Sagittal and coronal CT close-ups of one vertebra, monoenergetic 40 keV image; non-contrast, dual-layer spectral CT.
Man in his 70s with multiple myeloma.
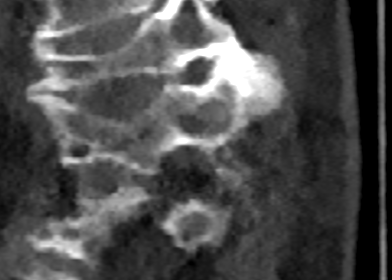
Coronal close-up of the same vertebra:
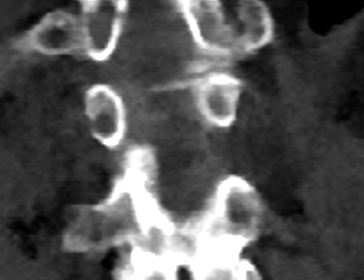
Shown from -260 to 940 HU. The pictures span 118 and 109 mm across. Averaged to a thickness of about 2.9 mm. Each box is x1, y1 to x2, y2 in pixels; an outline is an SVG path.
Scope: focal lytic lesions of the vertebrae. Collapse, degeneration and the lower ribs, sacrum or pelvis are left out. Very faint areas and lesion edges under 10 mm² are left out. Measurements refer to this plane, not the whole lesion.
Region: thoracic and lumbar spine.
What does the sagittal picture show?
- 8 by 4 mm focal osteolytic lesion, at x1=67 y1=61 x2=92 y2=76.
- 5 by 3 mm focal osteolytic lesion, in 2 parts (size of the first), x1=72 y1=145 x2=88 y2=156 and x1=114 y1=139 x2=132 y2=150.
- 9 by 6 mm focal osteolytic lesion, outline M185 114L194 115L206 126L200 132L184 130L177 116Z.
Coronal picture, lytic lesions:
6 by 5 mm focal osteolytic lesion, at x1=96 y1=115 x2=114 y2=133.
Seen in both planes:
Sagittal x1=177 y1=114 x2=206 y2=132 matches coronal x1=96 y1=115 x2=114 y2=133; AP 9 mm, transverse 6 mm, craniocaudal 6 mm.